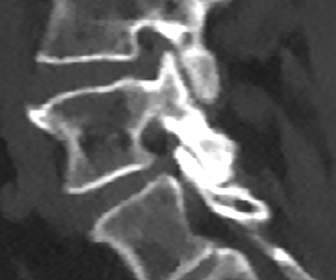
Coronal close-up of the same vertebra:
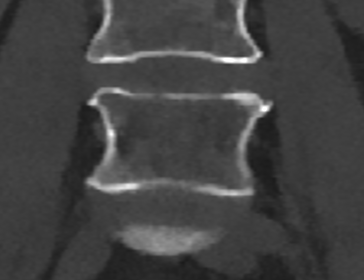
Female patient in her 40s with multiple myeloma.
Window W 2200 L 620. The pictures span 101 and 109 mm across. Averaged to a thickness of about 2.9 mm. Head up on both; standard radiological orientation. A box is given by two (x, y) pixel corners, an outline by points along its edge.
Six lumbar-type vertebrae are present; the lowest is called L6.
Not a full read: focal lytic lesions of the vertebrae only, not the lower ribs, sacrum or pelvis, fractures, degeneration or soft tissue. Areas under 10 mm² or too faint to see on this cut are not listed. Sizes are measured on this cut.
Spine CT, one level in sagittal and coronal reformats, virtual monoenergetic reconstruction at 40 keV; non-contrast, dual-layer spectral CT.
Lumbar spine.
Centered on L5. Also in view: L4 and L6.
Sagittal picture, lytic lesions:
Partly shown focal osteolytic lesion, at (115, 0)-(138, 19).
11 by 7 mm focal osteolytic lesion, in 2 parts (size of the first), outline (117, 98) (124, 100) (124, 106) (130, 112) (127, 121) (112, 122) (113, 127) (110, 130) (100, 127) (99, 123) (104, 121) and outline (84, 124) (92, 126) (93, 134) (104, 136) (105, 143) (94, 144) (91, 159) (79, 144).
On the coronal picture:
- Partly shown focal osteolytic lesion, at (214, 0)-(233, 20).
- 11 by 6 mm focal osteolytic lesion, at (117, 124)-(138, 158).